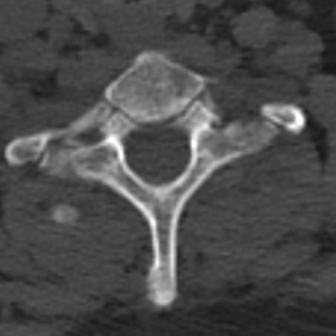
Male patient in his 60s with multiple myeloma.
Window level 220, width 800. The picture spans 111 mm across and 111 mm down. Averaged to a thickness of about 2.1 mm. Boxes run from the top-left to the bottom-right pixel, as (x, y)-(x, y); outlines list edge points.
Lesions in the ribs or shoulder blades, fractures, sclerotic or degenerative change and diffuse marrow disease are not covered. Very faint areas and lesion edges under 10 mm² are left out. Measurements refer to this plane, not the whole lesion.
Transverse CT image centered on the spine, 120 keV virtual monoenergetic image; unenhanced low-dose dual-energy scan.
Region: cervical and thoracic spine.
Recorded lesions:
Focal osteolytic lesion, 8 by 4 mm, at (171, 70)-(184, 94).
In all, one focal osteolytic lesion on this image.